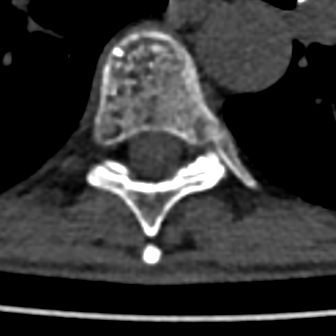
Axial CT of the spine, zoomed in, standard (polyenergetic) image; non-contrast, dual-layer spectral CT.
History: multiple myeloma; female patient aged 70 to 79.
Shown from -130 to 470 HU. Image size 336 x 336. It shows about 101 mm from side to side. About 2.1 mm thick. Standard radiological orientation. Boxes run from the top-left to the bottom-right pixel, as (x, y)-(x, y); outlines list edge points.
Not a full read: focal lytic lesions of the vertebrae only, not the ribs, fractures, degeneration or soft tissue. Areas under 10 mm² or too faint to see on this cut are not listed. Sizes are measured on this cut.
The slice lies in the thoracic spine.
Vertebra: (87, 32)-(222, 234).
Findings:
[{"label": "focal osteolytic lesion", "size": "5 x 3 mm", "location": "(109, 125)-(121, 138)"},
{"label": "focal osteolytic lesion", "size": "13 x 6 mm", "location": "seen as 2 separate areas, of which the first was measured, outline (148, 54) (153, 54) (154, 60) (146, 63) (149, 70) (140, 79) (140, 91) (134, 94) (131, 87) (136, 80) (126, 77) (125, 74) (139, 70) (136, 61) and (128, 37)-(151, 52)", "density": "about 20 HU inside"},
{"label": "focal osteolytic lesion", "size": "6 x 3 mm", "location": "(194, 120)-(204, 138)"}]